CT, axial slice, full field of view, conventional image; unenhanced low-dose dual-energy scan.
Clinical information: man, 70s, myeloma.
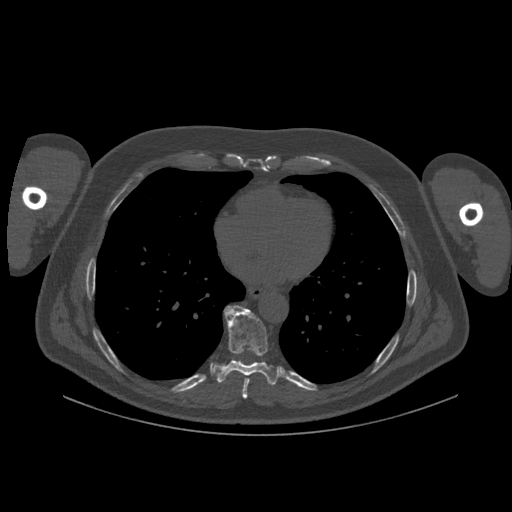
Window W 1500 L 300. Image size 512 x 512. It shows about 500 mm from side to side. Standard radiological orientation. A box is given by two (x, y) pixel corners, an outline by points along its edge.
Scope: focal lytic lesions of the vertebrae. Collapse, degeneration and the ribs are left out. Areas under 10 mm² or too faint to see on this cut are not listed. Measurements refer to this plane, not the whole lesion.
Region: thoracic spine.
Levels in the slice: T8 and T9.
T9 lies at (217, 306)-(278, 384).
Findings:
7 by 3 mm focal lytic lesion, at (232, 344)-(235, 350). Focal lytic lesion, 12 by 6 mm, at (234, 333)-(245, 338). 10 by 7 mm focal lytic lesion, in 3 parts (size of the first), (245, 316)-(253, 323), (236, 315)-(243, 319) and (239, 322)-(242, 327).
Summary: three focal lytic lesions.